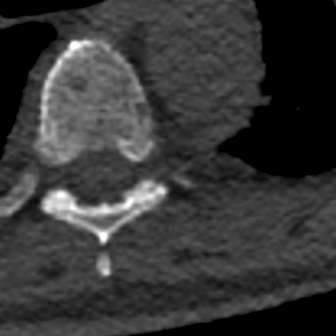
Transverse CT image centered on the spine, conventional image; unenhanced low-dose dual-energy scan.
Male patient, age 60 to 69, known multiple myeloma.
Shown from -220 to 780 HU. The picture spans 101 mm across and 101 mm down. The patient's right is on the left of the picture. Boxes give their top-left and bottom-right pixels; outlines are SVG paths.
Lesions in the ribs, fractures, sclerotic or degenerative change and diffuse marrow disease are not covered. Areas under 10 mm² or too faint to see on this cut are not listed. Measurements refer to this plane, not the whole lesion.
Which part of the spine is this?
The slice lies in the thoracic spine.
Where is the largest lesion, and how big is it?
8 mm focal osteolytic lesion, at x1=113 y1=77 x2=128 y2=98.
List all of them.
- 6 mm focal osteolytic lesion, at x1=71 y1=77 x2=86 y2=92.
- 8 mm focal osteolytic lesion, at x1=113 y1=77 x2=128 y2=98.
- 5 mm focal osteolytic lesion, at x1=136 y1=103 x2=151 y2=118.